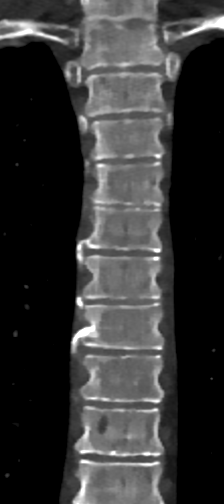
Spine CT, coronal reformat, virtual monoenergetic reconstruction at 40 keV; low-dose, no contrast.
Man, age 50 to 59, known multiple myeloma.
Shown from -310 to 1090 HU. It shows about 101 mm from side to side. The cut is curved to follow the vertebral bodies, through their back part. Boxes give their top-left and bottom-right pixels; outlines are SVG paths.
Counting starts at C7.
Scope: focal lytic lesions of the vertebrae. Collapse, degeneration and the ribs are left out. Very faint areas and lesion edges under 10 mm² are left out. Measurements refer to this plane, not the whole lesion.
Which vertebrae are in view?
Levels shown: C7 to T10.
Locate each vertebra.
C7: x1=79 y1=0 x2=157 y2=20; T1: x1=81 y1=21 x2=163 y2=68; T2: x1=85 y1=72 x2=165 y2=116; T3: x1=91 y1=118 x2=163 y2=159; T4: x1=93 y1=163 x2=163 y2=205; T5: x1=85 y1=207 x2=161 y2=251; T6: x1=83 y1=256 x2=161 y2=297; T7: x1=77 y1=303 x2=163 y2=348; T8: x1=80 y1=355 x2=163 y2=402; T9: x1=75 y1=406 x2=163 y2=455; T10: x1=73 y1=461 x2=163 y2=503
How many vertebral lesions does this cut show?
Two focal lytic lesions.
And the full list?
Focal lytic lesion, 8 x 4 mm, at x1=97 y1=416 x2=106 y2=433.
Focal lytic lesion, 5 x 3 mm, at x1=146 y1=415 x2=153 y2=424.